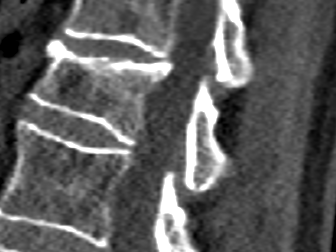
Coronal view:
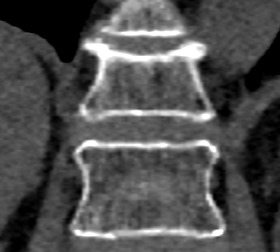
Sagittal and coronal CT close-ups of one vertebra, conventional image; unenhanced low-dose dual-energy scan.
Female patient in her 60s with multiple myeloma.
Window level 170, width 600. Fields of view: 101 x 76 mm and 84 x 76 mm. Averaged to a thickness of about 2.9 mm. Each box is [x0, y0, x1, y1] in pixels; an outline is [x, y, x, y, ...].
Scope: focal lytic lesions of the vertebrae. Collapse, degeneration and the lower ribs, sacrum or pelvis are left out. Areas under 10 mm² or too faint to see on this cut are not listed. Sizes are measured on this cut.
The pictures show the thoracic and lumbar spine.
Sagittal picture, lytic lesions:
10 mm osteolytic lesion, at [60, 70, 85, 94].
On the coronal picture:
- 5 mm osteolytic lesion, at [153, 68, 164, 83].
- 6 mm osteolytic lesion, at [89, 182, 106, 199].
- 5 mm osteolytic lesion, at [193, 218, 208, 227].
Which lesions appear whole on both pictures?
The lesion at [60, 70, 85, 94] (sagittal) is the one at [153, 68, 164, 83] (coronal): 8 mm front to back, 3 mm side to side, 7 mm tall.